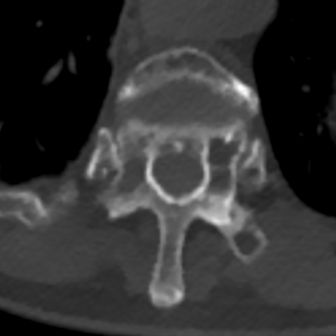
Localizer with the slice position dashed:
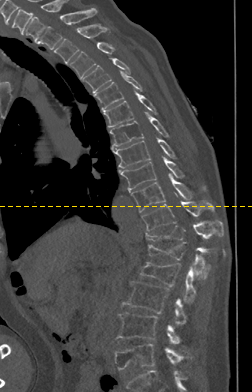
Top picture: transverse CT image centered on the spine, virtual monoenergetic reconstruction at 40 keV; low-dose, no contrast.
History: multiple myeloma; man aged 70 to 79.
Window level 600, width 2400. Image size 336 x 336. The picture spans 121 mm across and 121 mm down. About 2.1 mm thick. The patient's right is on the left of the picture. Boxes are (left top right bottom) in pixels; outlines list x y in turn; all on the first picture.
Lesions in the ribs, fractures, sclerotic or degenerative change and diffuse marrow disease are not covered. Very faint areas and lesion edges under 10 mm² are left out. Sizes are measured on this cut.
The slice cuts parts of T10 and T11.
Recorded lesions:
| Finding | Size | Location |
|---|---|---|
| focal lytic lesion | 1.4 x 0.6 cm | (166 54 204 69) |
| focal lytic lesion | 1.1 x 0.7 cm | (125 158 143 186) |
| focal lytic lesion | 1.9 x 1.0 cm | (209 138 238 189) |
| focal lytic lesion | 0.8 x 0.7 cm | (236 233 256 253) |